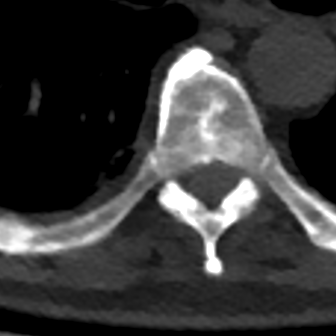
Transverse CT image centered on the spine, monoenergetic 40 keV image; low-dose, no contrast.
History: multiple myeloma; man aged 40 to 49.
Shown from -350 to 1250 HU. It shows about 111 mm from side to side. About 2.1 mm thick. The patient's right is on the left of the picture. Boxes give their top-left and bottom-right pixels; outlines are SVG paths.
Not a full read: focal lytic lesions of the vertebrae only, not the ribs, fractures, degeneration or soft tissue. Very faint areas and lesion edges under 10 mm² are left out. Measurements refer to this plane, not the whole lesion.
Thoracic spine.
Lesions:
No lytic lesion was outlined on this cut.